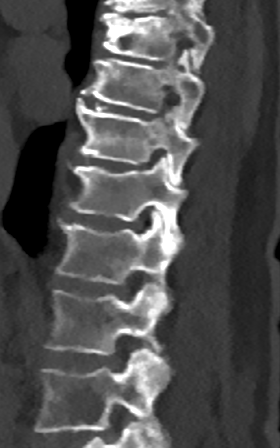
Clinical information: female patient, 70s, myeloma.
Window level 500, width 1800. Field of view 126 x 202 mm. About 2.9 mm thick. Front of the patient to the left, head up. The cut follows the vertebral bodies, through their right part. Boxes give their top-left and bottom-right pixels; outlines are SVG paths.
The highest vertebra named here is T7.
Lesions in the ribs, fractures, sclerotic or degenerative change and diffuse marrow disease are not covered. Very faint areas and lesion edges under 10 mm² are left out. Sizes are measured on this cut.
Sagittal reconstruction of a spine CT, monoenergetic 40 keV image; non-contrast, dual-layer spectral CT.
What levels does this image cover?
Levels shown: T7 to L3.
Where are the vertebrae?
T7: x1=107 y1=0 x2=204 y2=13; T8: x1=102 y1=4 x2=214 y2=70; T9: x1=81 y1=50 x2=203 y2=127; T10: x1=76 y1=100 x2=199 y2=183; T11: x1=72 y1=159 x2=186 y2=243; T12: x1=56 y1=213 x2=179 y2=308; L1: x1=46 y1=284 x2=162 y2=354; L2: x1=35 y1=350 x2=168 y2=447; L3: x1=84 y1=421 x2=147 y2=447
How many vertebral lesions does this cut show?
Three osteolytic lesions.
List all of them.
8 x 6 mm osteolytic lesion, at x1=119 y1=34 x2=133 y2=49.
20 x 16 mm osteolytic lesion, at x1=68 y1=385 x2=103 y2=424.
8 x 6 mm osteolytic lesion, at x1=122 y1=385 x2=136 y2=400.